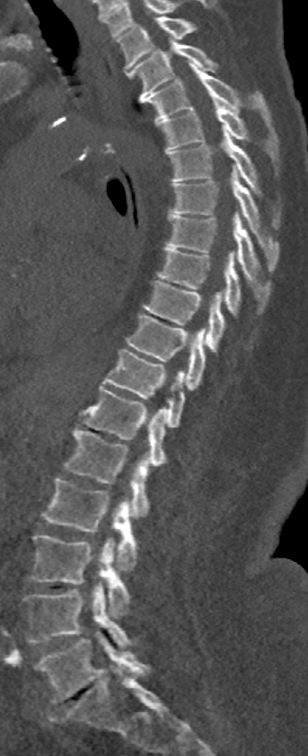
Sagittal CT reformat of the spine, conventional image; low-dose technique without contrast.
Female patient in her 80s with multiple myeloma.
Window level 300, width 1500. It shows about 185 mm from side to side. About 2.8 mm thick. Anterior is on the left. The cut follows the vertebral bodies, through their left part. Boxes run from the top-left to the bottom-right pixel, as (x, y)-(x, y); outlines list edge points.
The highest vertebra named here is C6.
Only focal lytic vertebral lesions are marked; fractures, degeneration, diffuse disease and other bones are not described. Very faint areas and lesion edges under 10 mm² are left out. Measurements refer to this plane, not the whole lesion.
Vertebrae in view: C6 to L5.
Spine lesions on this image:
11 x 6 mm osteolytic lesion, at (170, 386)-(186, 400). Osteolytic lesion, 5 x 3 mm, at (33, 603)-(38, 610).
In all, two osteolytic lesions on this image. The largest measures 11 x 6 mm.